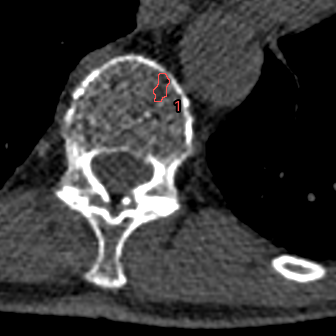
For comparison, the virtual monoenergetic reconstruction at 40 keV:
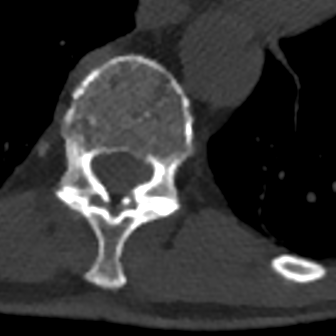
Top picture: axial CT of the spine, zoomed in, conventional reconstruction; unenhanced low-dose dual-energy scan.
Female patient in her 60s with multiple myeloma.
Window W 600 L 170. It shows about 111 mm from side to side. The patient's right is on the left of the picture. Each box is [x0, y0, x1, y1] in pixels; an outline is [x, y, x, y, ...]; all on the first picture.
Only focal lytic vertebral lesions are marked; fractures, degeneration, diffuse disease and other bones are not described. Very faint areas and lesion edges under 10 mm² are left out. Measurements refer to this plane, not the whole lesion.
Thoracic spine.
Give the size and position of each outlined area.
1. 9 mm osteolytic lesion, at [154, 74, 168, 100].